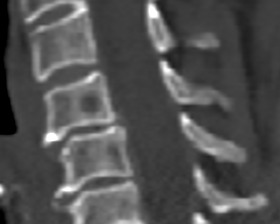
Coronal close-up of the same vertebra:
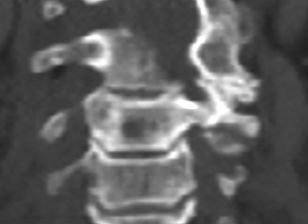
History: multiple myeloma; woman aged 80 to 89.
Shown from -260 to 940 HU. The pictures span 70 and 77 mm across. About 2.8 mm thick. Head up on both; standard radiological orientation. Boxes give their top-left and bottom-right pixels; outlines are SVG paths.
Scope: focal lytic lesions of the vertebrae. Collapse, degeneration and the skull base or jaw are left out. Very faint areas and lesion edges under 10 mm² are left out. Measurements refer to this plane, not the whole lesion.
Two enlarged CT reformats of a vertebra, sagittal then coronal, conventional reconstruction; unenhanced low-dose dual-energy scan.
The pictures show the cervical spine.
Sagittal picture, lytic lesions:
6 by 4 mm lytic lesion, at x1=81 y1=90 x2=98 y2=111.
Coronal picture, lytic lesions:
8 by 6 mm lytic lesion, at x1=122 y1=116 x2=154 y2=138.
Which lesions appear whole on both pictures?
The lesion at x1=81 y1=90 x2=98 y2=111 (sagittal) is the one at x1=122 y1=116 x2=154 y2=138 (coronal): 4 mm front to back, 8 mm side to side, 6 mm tall.